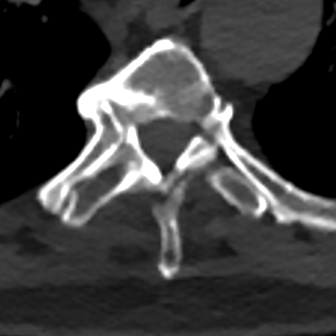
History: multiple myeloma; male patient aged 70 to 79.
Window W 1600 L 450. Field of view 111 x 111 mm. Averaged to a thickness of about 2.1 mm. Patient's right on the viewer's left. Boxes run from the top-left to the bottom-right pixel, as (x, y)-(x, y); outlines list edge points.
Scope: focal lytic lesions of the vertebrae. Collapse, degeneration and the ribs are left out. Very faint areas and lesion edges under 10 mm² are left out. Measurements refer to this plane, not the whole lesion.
Transverse CT image centered on the spine, virtual monoenergetic reconstruction at 40 keV; low-dose technique without contrast.
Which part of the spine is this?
The slice lies in the thoracic spine.
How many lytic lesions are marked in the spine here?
One osteolytic lesion.
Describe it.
- Osteolytic lesion, 12 by 8 mm, at (164, 60)-(199, 83).